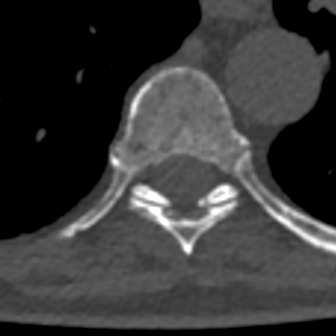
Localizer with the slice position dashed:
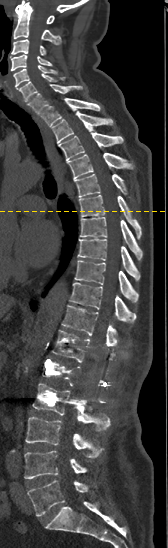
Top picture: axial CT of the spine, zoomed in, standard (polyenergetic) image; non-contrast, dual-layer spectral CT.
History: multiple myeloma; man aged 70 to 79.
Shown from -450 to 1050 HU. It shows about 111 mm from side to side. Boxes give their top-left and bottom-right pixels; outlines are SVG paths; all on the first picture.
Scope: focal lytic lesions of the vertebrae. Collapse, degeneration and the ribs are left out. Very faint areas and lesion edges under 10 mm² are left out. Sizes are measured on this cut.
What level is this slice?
Levels in the slice: T6 and T7.
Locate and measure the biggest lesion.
No focal lytic lesion is marked on this image.